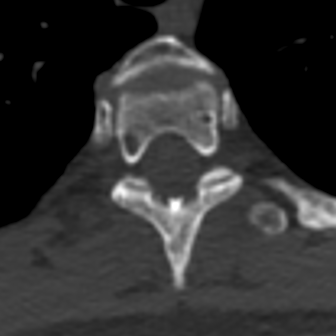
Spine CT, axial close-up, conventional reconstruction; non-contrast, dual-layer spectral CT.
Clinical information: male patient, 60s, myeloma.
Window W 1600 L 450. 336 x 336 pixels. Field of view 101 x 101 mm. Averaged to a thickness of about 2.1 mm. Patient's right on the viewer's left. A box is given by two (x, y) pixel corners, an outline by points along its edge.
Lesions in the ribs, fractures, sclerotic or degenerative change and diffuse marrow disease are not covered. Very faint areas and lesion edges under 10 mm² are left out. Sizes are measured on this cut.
The slice lies in the thoracic spine.
The slice cuts parts of T3, T4 and T5.
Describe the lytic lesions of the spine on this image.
Focal osteolytic lesion, 6 mm, at (125, 133)-(137, 151).
In all, one focal osteolytic lesion on this image.